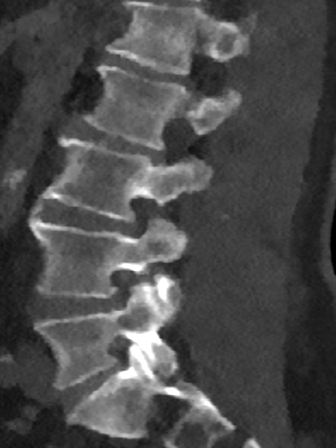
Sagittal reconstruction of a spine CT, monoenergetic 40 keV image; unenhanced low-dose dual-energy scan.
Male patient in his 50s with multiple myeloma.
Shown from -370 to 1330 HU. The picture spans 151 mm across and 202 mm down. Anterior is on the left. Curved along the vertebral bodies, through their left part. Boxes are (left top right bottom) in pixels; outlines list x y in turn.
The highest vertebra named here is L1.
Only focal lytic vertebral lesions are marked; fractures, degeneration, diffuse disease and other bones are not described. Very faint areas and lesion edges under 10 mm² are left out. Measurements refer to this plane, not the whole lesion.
Levels shown: L1 to L5.
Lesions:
No lytic lesion is recorded on this cut.